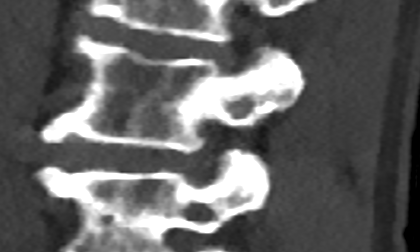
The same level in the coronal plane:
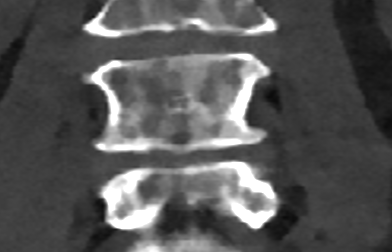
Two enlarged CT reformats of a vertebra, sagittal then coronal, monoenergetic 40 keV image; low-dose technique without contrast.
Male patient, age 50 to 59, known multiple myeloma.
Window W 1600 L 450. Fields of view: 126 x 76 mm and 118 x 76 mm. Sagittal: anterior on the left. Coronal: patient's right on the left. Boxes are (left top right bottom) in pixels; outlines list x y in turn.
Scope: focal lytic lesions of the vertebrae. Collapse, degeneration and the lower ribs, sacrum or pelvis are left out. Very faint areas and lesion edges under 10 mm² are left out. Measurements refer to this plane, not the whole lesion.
The pictures show the lumbar spine.
Centered on L3. Also in view: L2 and L4.
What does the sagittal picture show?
Focal osteolytic lesion, partly visible, at (156 0 208 28).
Focal osteolytic lesion, 27 x 20 mm, outline (125 56 137 65 163 66 157 87 148 92 150 97 168 97 160 109 162 122 159 126 166 132 163 136 141 133 151 114 148 103 132 108 124 130 100 126 107 117 107 108 101 99 115 88 108 82 107 68).
Focal osteolytic lesion, 11 x 6 mm, outline (188 67 200 67 203 72 195 70 182 93 177 94 171 89 174 71).
Focal osteolytic lesion, 10 x 7 mm, seen as 2 separate areas, of which the first was measured, (133 179 161 202) and (95 185 112 200).
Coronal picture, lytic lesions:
Focal osteolytic lesion, partly visible, seen as 2 separate areas, (105 0 142 29) and (219 0 262 27).
Focal osteolytic lesion, partly visible, at (171 0 196 13).
Focal osteolytic lesion, 19 x 13 mm, seen as 3 separate areas, of which the first was measured, outline (141 78 153 78 163 82 178 80 183 85 183 94 171 98 184 102 163 102 160 105 164 112 156 133 147 133 143 130 142 116 153 113 157 107 148 100 149 89 139 79), (223 60 240 85) and (200 78 216 101).
Focal osteolytic lesion, 9 x 6 mm, seen as 2 separate areas, of which the first was measured, (137 174 164 199) and (170 174 187 199).